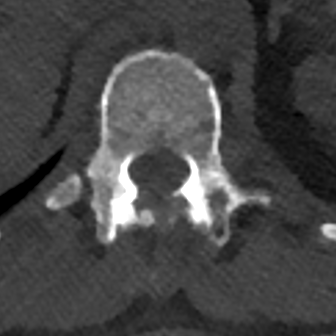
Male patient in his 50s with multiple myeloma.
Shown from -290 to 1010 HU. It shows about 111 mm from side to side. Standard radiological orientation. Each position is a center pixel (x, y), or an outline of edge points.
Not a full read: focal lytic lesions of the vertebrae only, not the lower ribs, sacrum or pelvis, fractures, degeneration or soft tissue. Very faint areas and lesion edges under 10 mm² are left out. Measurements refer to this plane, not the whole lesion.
Axial CT slice, enlarged on the vertebra, virtual monoenergetic reconstruction at 40 keV; unenhanced low-dose dual-energy scan.
Thoracic and lumbar spine.
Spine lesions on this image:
8 x 4 mm focal osteolytic lesion, at center (203, 126).
Total: one focal osteolytic lesion.